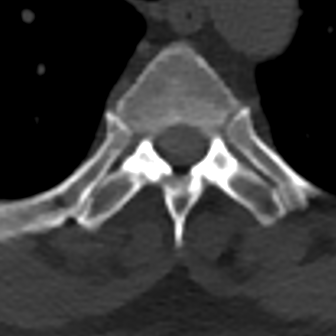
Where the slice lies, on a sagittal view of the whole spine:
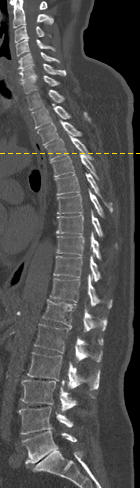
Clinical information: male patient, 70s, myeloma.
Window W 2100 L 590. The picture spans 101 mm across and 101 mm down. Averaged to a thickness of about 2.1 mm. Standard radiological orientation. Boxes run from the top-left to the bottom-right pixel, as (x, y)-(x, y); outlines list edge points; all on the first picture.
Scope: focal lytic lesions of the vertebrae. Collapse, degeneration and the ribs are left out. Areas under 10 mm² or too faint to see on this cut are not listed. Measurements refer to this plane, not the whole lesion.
Top picture: transverse CT image centered on the spine, 40 keV virtual monoenergetic image; low-dose, no contrast.
The slice cuts parts of T4 and T5.
Lesions:
No lytic lesion is recorded on this cut.